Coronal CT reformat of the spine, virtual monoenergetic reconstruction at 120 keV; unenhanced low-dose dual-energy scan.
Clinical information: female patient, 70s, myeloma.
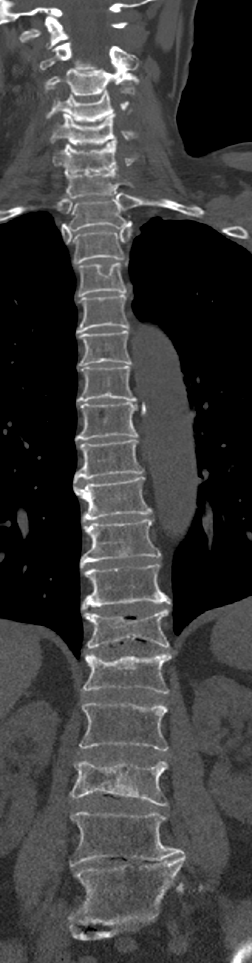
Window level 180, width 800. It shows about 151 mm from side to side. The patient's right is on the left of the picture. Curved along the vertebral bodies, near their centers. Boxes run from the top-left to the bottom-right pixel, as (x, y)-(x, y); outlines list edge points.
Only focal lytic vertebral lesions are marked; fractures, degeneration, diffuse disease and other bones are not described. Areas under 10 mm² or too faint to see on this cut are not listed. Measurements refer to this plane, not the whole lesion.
Vertebrae in view: C1 to L5.
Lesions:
Osteolytic lesion, 0.6 x 0.3 cm, at (99, 128)-(107, 133). Osteolytic lesion, 0.5 x 0.3 cm, at (79, 248)-(84, 256). 0.4 x 0.3 cm osteolytic lesion, at (104, 352)-(109, 357). Osteolytic lesion, 0.6 x 0.3 cm, at (99, 408)-(104, 417). Osteolytic lesion, 0.8 x 0.5 cm, at (100, 529)-(108, 540). Osteolytic lesion, 0.9 x 0.7 cm, at (91, 771)-(102, 784).
In all, six osteolytic lesions on this image.